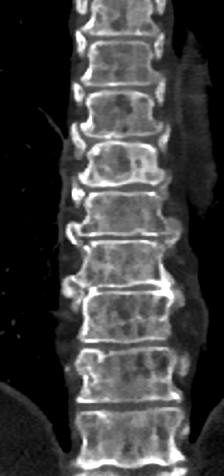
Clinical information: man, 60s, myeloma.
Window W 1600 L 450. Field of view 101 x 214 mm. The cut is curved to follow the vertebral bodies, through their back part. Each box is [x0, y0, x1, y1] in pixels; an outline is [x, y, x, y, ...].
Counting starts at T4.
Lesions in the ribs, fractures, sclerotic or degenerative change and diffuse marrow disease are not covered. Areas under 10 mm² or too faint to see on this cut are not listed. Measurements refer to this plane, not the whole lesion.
Spine CT, coronal reformat, monoenergetic 40 keV image; low-dose, no contrast.
Levels shown: T4 to L1.
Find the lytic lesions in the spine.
13 by 7 mm focal lytic lesion, at [109, 5, 127, 31].
5 by 3 mm focal lytic lesion, at [140, 23, 151, 30].
7 by 4 mm focal lytic lesion, at [115, 65, 125, 79].
10 by 6 mm focal lytic lesion, at [114, 95, 132, 113].
8 by 6 mm focal lytic lesion, at [118, 156, 131, 171].
10 by 4 mm focal lytic lesion, at [150, 210, 164, 228].
6 by 4 mm focal lytic lesion, at [137, 324, 145, 335].
7 by 2 mm focal lytic lesion, at [159, 298, 164, 313].
5 by 4 mm focal lytic lesion, at [140, 364, 149, 375].
10 by 4 mm focal lytic lesion, at [152, 351, 169, 367].
6 by 4 mm focal lytic lesion, at [124, 442, 132, 454].
6 by 4 mm focal lytic lesion, at [157, 427, 166, 438].